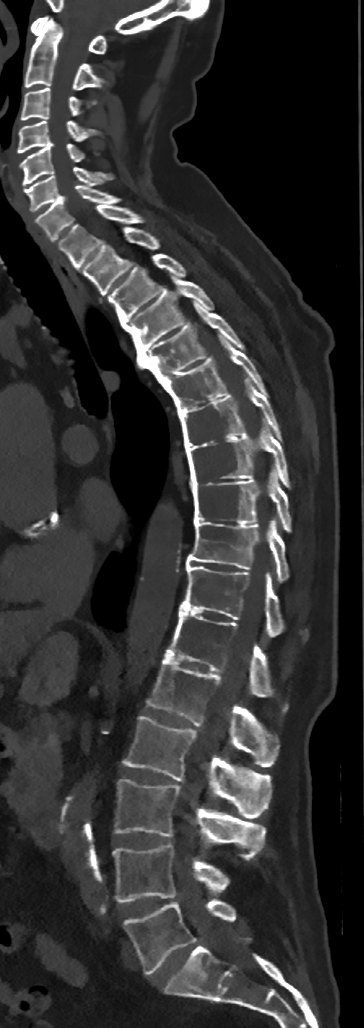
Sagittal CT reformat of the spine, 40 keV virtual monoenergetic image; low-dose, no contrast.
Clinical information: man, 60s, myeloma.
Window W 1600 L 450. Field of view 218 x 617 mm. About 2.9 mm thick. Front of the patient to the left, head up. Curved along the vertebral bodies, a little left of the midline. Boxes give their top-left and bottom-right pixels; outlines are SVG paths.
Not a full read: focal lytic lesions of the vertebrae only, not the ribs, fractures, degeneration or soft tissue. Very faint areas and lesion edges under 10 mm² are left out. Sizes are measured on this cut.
Vertebrae in view: C1 to L5.
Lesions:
- 0.5 x 0.3 cm lytic lesion, at x1=86 y1=74 x2=91 y2=81.
- 1.1 x 0.8 cm lytic lesion, at x1=153 y1=344 x2=170 y2=357.
- 4.4 x 2.6 cm lytic lesion, outline M209 405L228 422L224 441L232 445L237 467L219 477H197L194 451L216 443L212 440L200 444L191 442L187 417L188 413Z.
- 2.9 x 2.1 cm lytic lesion, outline M221 485H238L237 516L229 519L206 520L200 510L199 486Z.
- 2.2 x 1.5 cm lytic lesion, outline M204 526L225 527L231 529L235 534V540L231 541L227 548L225 545L219 546L217 550H207L203 546L205 542L222 541L202 538L200 535V530Z.
- 3.2 x 2.1 cm lytic lesion, outline M206 572L225 577L231 576L234 582L241 581L243 584L240 589L235 587L231 589L226 587L224 589V595L232 597V600L227 602L225 607L215 608L212 605L207 607L192 595V587L197 585L199 578L204 577Z.
- 3.5 x 2.5 cm lytic lesion, outline M192 617L205 623L232 627L227 645L223 646L219 653L220 664L210 663L204 658H195L177 646V642L182 637V625Z.
- 3.0 x 2.2 cm lytic lesion, outline M176 671H181L198 679L213 680L215 690L204 705L205 712L197 713L195 709L186 710L181 706H174L173 677L176 675Z.